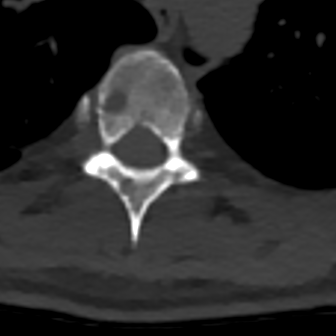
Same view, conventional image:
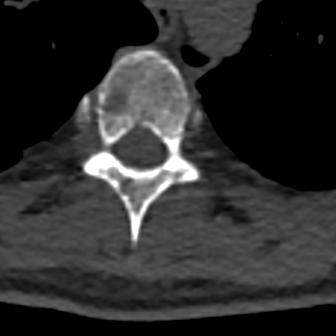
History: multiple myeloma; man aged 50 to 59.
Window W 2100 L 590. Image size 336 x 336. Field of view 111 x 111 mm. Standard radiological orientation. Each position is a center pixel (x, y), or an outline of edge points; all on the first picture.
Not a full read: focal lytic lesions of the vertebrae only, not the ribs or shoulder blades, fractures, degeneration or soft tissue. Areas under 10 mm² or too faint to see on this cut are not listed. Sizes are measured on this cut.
Top picture: transverse CT image centered on the spine, monoenergetic 40 keV image; low-dose technique without contrast.
Thoracic spine.
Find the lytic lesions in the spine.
0.8 x 0.6 cm focal osteolytic lesion, at center (114, 101).
In all, one focal osteolytic lesion on this image.